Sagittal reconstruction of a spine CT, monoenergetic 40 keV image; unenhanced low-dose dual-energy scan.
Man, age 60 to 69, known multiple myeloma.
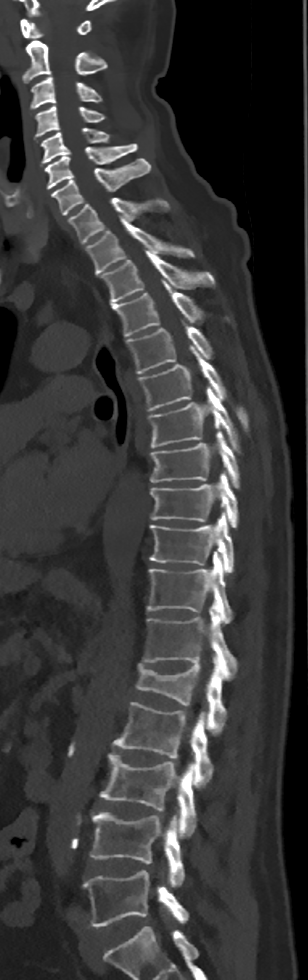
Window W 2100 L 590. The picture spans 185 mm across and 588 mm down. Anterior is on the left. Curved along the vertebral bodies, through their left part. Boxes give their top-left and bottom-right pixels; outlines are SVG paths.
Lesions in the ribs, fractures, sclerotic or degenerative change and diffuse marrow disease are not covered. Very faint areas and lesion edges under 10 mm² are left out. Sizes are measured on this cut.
Levels shown: C1 to L5.
Levels:
C1: x1=21 y1=19 x2=90 y2=37; C2: x1=24 y1=40 x2=107 y2=82; C3: x1=30 y1=77 x2=102 y2=107; C4: x1=35 y1=106 x2=104 y2=135; C5: x1=42 y1=128 x2=109 y2=162; C6: x1=45 y1=144 x2=137 y2=188; C7: x1=51 y1=159 x2=150 y2=215; T1: x1=69 y1=198 x2=139 y2=243; T2: x1=87 y1=219 x2=192 y2=273; T3: x1=101 y1=252 x2=213 y2=302; T4: x1=112 y1=281 x2=203 y2=335; T5: x1=126 y1=328 x2=211 y2=373; T6: x1=139 y1=350 x2=247 y2=425; T7: x1=148 y1=389 x2=240 y2=451; T8: x1=151 y1=433 x2=239 y2=486; T9: x1=150 y1=475 x2=237 y2=526; T10: x1=150 y1=514 x2=232 y2=572; T11: x1=147 y1=552 x2=232 y2=623; T12: x1=143 y1=606 x2=237 y2=679; L1: x1=137 y1=661 x2=226 y2=733; L2: x1=113 y1=702 x2=213 y2=787; L3: x1=100 y1=754 x2=195 y2=838; L4: x1=90 y1=813 x2=184 y2=886; L5: x1=83 y1=871 x2=187 y2=926
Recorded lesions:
Lytic lesion, 5 mm, at x1=167 y1=468 x2=172 y2=474.
Lytic lesion, 4 mm, at x1=160 y1=546 x2=165 y2=551.
Lytic lesion, 8 mm, at x1=155 y1=591 x2=160 y2=604.
Lytic lesion, 7 mm, seen as 2 separate areas, of which the first was measured, x1=132 y1=786 x2=143 y2=796 and x1=114 y1=780 x2=124 y2=790.
Lytic lesion, 10 mm, at x1=126 y1=828 x2=141 y2=838.